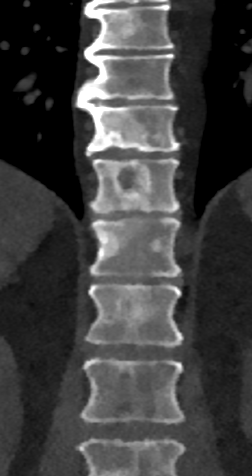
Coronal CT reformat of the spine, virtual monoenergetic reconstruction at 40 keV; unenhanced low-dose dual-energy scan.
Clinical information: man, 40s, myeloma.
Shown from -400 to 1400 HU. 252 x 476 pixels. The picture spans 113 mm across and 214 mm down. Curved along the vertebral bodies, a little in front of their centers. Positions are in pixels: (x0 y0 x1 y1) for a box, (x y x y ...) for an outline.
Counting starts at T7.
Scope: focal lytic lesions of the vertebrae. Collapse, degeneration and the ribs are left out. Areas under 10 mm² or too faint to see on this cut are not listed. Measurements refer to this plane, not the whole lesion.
Vertebrae in view: T7 to L3.
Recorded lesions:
Lytic lesion, 9 mm, at (117 169 135 188).
In all, one lytic lesion on this image.